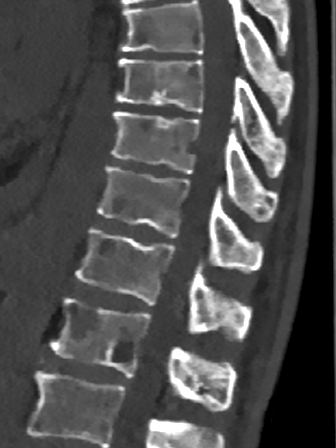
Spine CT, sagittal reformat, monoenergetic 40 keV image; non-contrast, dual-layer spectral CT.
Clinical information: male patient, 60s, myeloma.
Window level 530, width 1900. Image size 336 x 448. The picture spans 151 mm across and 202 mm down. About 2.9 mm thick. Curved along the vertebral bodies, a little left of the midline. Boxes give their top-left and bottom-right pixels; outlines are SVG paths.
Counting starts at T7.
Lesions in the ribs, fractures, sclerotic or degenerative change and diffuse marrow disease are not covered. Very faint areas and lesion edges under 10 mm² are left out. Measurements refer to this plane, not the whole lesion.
Levels shown: T7 to L2.
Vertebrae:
T7: x1=123 y1=0 x2=287 y2=49; T8: x1=122 y1=0 x2=291 y2=116; T9: x1=116 y1=60 x2=285 y2=176; T10: x1=112 y1=113 x2=278 y2=220; T11: x1=99 y1=167 x2=263 y2=272; T12: x1=75 y1=230 x2=250 y2=339; L1: x1=51 y1=299 x2=235 y2=410; L2: x1=27 y1=372 x2=224 y2=447
Findings:
5 mm focal lytic lesion, at x1=136 y1=33 x2=146 y2=42. Focal lytic lesion, 6 mm, at x1=192 y1=32 x2=199 y2=44. Focal lytic lesion, 6 mm, at x1=188 y1=65 x2=198 y2=77. 8 mm focal lytic lesion, at x1=99 y1=240 x2=114 y2=253. Focal lytic lesion, 6 mm, at x1=73 y1=331 x2=85 y2=337. Focal lytic lesion, 12 mm, outline M119 340L130 341L133 344V356L130 361L115 362L112 360L114 348Z.
Total: six focal lytic lesions. Largest: 12 mm.